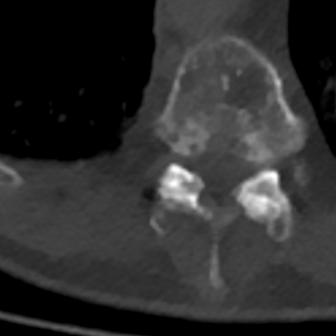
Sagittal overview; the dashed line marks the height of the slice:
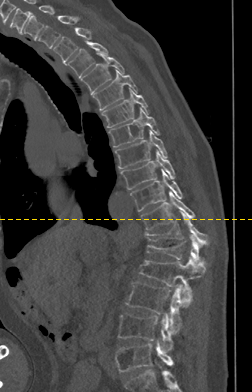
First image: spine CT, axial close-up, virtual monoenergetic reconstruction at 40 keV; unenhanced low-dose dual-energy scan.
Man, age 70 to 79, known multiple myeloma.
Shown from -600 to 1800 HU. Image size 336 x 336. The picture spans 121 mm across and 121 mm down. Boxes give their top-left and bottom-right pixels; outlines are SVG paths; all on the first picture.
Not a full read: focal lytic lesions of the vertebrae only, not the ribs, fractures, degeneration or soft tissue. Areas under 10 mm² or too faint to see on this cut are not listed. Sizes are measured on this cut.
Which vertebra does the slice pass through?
The slice cuts parts of T11 and T12.
Vertebra: x1=156 y1=36 x2=301 y2=219.
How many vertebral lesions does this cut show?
Two lytic lesions.
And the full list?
- 8 by 6 mm lytic lesion, at x1=180 y1=71 x2=195 y2=92.
- 23 by 17 mm lytic lesion, at x1=219 y1=63 x2=268 y2=119.